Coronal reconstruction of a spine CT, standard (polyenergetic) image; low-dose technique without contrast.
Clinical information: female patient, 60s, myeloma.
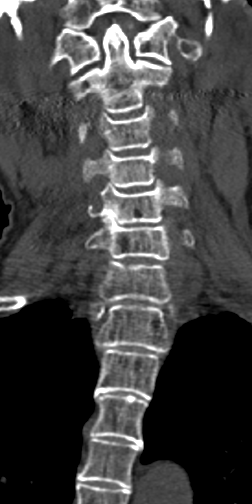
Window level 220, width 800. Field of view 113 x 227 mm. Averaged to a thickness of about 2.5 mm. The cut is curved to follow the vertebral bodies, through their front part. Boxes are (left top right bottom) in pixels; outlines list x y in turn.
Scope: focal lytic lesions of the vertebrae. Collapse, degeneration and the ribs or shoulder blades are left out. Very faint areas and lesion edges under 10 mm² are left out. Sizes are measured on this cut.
Levels shown: C1 to T5.
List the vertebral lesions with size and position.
10 mm osteolytic lesion, at (107 74 128 89). Osteolytic lesion, 5 mm, at (134 208 142 216). Osteolytic lesion, 9 mm, at (116 235 129 252). 5 mm osteolytic lesion, at (109 328 115 338). Osteolytic lesion, 12 mm, at (152 318 163 343). Osteolytic lesion, 5 mm, seen as 2 separate areas, of which the first was measured, (118 357 128 367) and (134 358 141 369).
Summary: six osteolytic lesions. Largest: 12 mm.